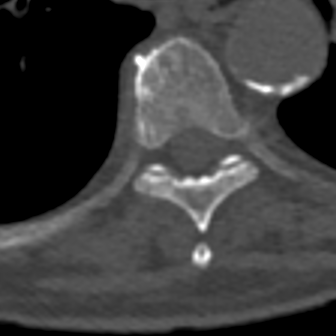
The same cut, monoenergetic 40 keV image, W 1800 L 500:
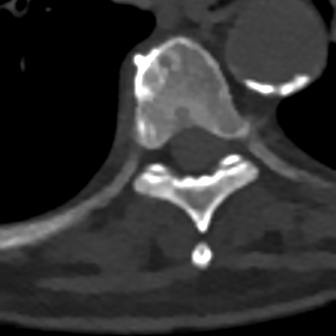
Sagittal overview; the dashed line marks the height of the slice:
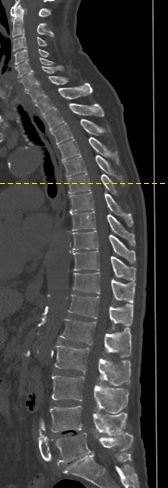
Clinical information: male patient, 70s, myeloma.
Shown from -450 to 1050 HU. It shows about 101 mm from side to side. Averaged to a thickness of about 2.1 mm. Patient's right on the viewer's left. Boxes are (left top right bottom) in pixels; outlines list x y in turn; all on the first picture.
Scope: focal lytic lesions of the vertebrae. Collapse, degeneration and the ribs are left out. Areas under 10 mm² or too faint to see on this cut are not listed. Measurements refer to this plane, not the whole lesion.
First image: axial CT slice, enlarged on the vertebra, conventional reconstruction; unenhanced low-dose dual-energy scan.
Levels in the slice: T5 and T6.
Lesions:
No lytic lesion is recorded on this cut.